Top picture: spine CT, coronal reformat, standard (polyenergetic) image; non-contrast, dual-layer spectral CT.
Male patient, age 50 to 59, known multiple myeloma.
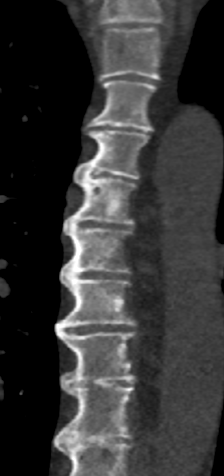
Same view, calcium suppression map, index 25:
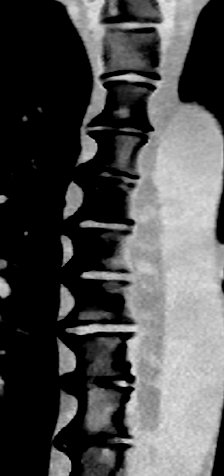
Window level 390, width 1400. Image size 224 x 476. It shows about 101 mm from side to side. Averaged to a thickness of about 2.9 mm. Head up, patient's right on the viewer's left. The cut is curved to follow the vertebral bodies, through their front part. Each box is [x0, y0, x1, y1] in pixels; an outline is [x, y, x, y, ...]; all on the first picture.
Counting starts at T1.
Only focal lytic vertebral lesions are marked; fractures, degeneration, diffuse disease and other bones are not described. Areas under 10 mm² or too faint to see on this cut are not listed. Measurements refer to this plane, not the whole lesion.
The image shows T1 to T10.
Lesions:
- Partly shown focal lytic lesion, at [109, 0, 116, 14].
- 7 mm focal lytic lesion, at [116, 106, 129, 118].
- 4 mm focal lytic lesion, at [102, 449, 110, 457].